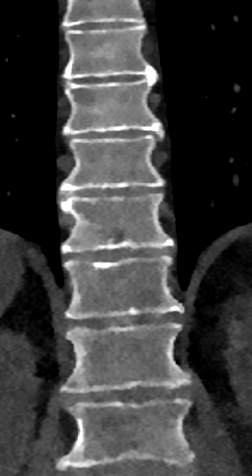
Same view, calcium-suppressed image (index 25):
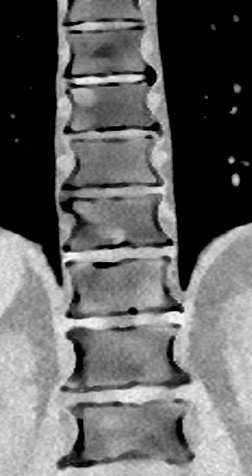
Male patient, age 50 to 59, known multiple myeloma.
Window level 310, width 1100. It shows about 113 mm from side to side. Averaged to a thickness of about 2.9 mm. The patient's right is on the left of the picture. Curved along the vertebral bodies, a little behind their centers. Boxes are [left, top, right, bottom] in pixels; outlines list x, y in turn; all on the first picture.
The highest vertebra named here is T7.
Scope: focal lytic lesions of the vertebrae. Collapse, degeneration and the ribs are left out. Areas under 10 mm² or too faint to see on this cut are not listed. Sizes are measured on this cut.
First image: coronal CT reformat of the spine, virtual monoenergetic reconstruction at 40 keV; unenhanced low-dose dual-energy scan.
Levels shown: T7 to L2.
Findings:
[{"label": "osteolytic lesion", "size": "12 x 6 mm", "location": "[71, 88, 94, 101]"}]